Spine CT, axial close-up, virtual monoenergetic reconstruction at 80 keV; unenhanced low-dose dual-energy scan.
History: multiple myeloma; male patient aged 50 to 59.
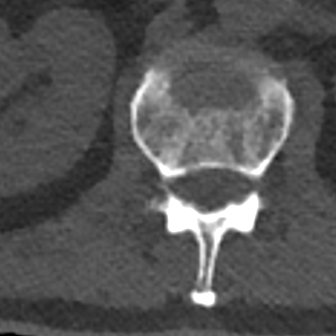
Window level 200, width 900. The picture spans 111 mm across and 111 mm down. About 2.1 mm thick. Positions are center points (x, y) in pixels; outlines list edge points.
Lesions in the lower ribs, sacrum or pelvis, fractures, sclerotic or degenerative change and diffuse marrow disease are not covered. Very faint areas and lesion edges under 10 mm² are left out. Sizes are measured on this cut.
The slice lies in the lumbar spine.
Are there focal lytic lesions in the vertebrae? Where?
Lytic lesion, 9 by 4 mm, seen as 2 separate areas, of which the first was measured, center (144, 116) and center (168, 127).
Lytic lesion, 8 by 5 mm, at center (188, 153).
Lytic lesion, 10 by 5 mm, at center (234, 146).
Lytic lesion, 17 by 4 mm, outline (273, 108) (279, 111) (280, 122) (271, 132) (268, 152) (260, 156) (263, 130) (269, 123).